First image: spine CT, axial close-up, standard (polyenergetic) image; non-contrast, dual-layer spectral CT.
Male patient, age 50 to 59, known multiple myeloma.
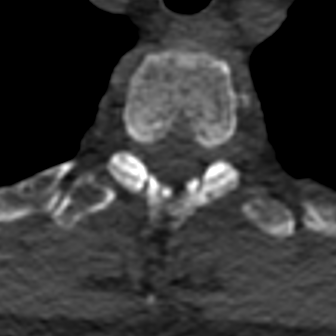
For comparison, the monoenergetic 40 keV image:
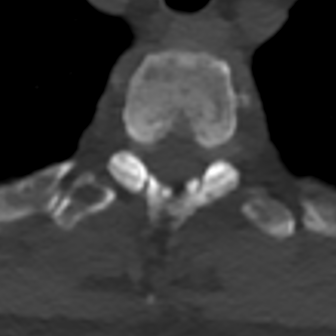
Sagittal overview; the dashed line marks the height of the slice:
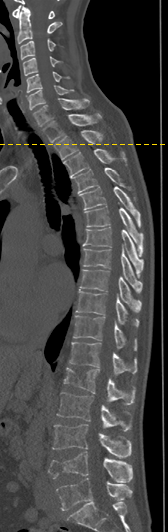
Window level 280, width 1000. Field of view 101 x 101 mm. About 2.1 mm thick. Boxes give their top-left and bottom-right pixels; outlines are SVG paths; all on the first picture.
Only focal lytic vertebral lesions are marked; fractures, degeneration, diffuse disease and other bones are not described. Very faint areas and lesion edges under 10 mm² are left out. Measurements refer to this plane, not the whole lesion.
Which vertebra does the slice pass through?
Levels in the slice: T2 and T3.
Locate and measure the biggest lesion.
9 x 6 mm osteolytic lesion, at x1=73 y1=184 x2=103 y2=204.
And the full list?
9 x 6 mm osteolytic lesion, at x1=73 y1=184 x2=103 y2=204.
6 x 3 mm osteolytic lesion, at x1=255 y1=206 x2=269 y2=220.